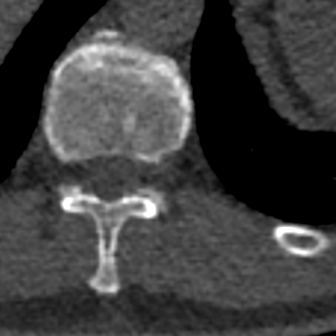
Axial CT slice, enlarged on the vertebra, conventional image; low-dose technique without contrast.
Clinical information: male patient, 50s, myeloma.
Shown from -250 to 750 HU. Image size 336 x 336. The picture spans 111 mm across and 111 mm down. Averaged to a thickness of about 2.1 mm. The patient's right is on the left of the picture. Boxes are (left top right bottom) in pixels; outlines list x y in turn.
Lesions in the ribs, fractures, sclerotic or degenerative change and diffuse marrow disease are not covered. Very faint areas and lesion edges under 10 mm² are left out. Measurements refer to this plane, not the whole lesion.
The slice lies in the thoracic spine.
The vertebra's cross-section is at (43 41 190 291).
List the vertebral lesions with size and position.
No lytic lesion was outlined on this cut.